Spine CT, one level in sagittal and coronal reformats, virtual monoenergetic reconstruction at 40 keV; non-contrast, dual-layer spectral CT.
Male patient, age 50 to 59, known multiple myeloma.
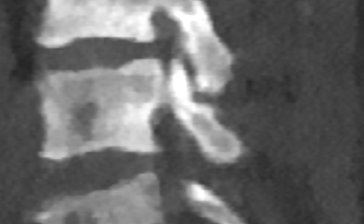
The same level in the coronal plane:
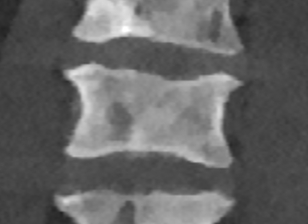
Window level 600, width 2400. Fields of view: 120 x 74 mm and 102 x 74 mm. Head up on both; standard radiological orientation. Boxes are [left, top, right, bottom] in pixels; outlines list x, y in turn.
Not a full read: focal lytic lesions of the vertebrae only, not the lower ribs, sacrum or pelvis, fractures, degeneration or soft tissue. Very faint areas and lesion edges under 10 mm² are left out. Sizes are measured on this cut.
The pictures show the lumbar spine.
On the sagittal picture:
- 13 x 7 mm focal osteolytic lesion, at [76, 101, 97, 140].
- Partly shown focal osteolytic lesion, at [65, 212, 79, 223].
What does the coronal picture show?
11 x 4 mm focal osteolytic lesion, at [208, 11, 222, 43].
13 x 7 mm focal osteolytic lesion, at [111, 102, 133, 140].
Partly shown focal osteolytic lesion, at [116, 201, 133, 223].
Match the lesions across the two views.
Sagittal [76, 101, 97, 140] matches coronal [111, 102, 133, 140]; AP 7 mm, transverse 7 mm, craniocaudal 13 mm.